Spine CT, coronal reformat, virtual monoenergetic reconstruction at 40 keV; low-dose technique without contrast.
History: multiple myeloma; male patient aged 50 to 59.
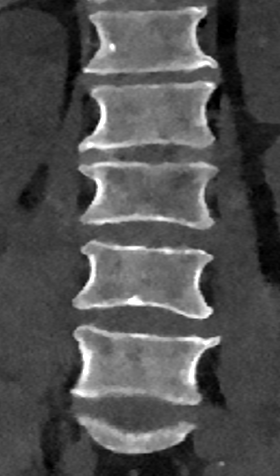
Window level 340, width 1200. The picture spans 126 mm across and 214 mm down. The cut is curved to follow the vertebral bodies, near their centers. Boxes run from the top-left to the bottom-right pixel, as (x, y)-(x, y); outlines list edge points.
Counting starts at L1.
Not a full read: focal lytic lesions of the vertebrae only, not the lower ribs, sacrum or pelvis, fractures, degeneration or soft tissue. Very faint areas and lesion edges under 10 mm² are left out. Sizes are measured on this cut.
Levels shown: L1 to L5.
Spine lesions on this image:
| Label | Size on this cut | Position |
|---|---|---|
| lytic lesion | 12 by 10 mm | (172, 171)-(193, 194) |